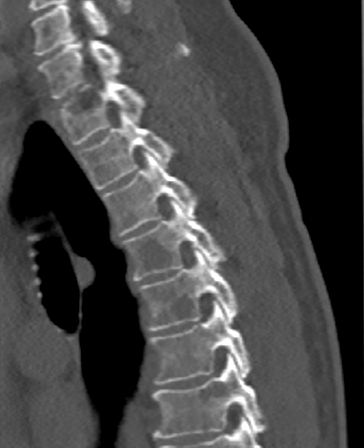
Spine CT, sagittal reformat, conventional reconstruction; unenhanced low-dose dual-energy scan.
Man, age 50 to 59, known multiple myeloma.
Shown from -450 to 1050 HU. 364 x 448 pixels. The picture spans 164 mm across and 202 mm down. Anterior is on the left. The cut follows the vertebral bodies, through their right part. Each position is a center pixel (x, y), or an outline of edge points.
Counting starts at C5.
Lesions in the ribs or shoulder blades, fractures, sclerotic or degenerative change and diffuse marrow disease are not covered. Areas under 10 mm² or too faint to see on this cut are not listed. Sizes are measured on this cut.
The image shows C5 to T8.
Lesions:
[{"label": "osteolytic lesion", "size": "4 by 4 mm", "location": "center (46, 31)"},
{"label": "osteolytic lesion", "size": "10 by 8 mm", "location": "center (86, 99)"},
{"label": "osteolytic lesion", "size": "5 by 4 mm", "location": "center (93, 157)"},
{"label": "osteolytic lesion", "size": "10 by 5 mm", "location": "center (104, 173)"},
{"label": "osteolytic lesion", "size": "8 by 6 mm", "location": "center (128, 220)"},
{"label": "osteolytic lesion", "size": "16 by 13 mm", "location": "center (155, 254)"},
{"label": "osteolytic lesion", "size": "17 by 10 mm", "location": "outline (170, 288) (174, 289) (176, 294) (174, 296) (175, 298) (186, 294) (191, 301) (193, 308) (189, 317) (182, 319) (178, 318) (171, 310) (175, 299) (169, 298) (164, 300) (160, 296) (161, 292)"},
{"label": "osteolytic lesion", "size": "13 by 7 mm", "location": "center (212, 391)"}]